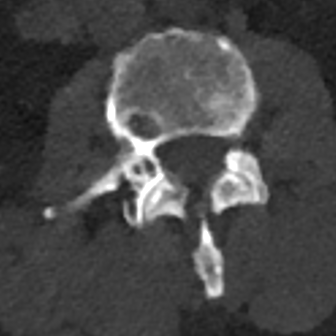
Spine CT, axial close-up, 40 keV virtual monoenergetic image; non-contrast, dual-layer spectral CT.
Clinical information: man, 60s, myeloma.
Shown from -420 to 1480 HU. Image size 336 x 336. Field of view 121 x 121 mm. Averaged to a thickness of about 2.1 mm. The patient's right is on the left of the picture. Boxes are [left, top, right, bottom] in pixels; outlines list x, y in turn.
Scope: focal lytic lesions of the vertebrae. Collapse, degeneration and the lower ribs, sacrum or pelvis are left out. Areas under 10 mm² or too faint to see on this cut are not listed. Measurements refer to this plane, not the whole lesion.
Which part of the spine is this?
The slice lies in the lumbar spine.
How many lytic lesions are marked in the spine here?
One focal lytic lesion.
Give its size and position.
- Focal lytic lesion, 11 mm, seen as 2 separate areas, of which the first was measured, outline [134, 116, 141, 120, 146, 118, 147, 125, 149, 127, 155, 126, 160, 132, 150, 137, 141, 135, 137, 131, 137, 124, 132, 121] and [121, 182, 133, 200].